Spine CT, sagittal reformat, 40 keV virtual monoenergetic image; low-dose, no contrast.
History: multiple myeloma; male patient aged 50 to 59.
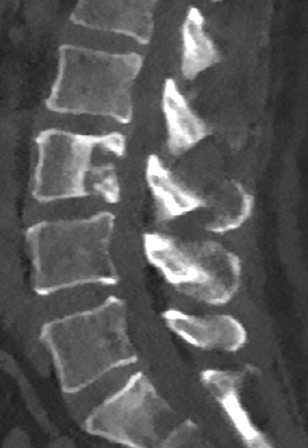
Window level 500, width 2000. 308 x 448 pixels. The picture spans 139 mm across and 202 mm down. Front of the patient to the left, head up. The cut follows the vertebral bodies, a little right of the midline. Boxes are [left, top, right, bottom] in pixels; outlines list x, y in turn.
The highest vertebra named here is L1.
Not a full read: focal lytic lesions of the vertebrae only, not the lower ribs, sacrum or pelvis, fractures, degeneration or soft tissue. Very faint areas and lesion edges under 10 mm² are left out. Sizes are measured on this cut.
Vertebrae in view: L1 to L5.
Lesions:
- 6 by 4 mm focal osteolytic lesion, at [78, 55, 90, 63].
- 13 by 9 mm focal osteolytic lesion, in 2 parts (size of the first), [91, 145, 118, 165] and [84, 171, 100, 190].
- 12 by 7 mm focal osteolytic lesion, at [91, 252, 109, 275].